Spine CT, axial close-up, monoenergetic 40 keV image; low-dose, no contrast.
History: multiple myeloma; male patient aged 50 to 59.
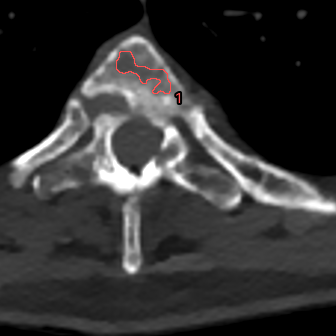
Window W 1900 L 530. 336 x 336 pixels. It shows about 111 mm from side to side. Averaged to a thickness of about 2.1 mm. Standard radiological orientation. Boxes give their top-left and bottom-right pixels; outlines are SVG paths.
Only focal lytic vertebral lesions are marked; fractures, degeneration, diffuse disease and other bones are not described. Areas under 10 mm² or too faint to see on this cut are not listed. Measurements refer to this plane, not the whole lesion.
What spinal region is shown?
Region: thoracic spine.
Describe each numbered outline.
1. 20 mm lytic lesion, outline M121 52H129L137 67L162 70L169 83L168 92L160 89L153 91L161 82L159 78L150 77L143 82L136 72L120 71L117 68V61Z.